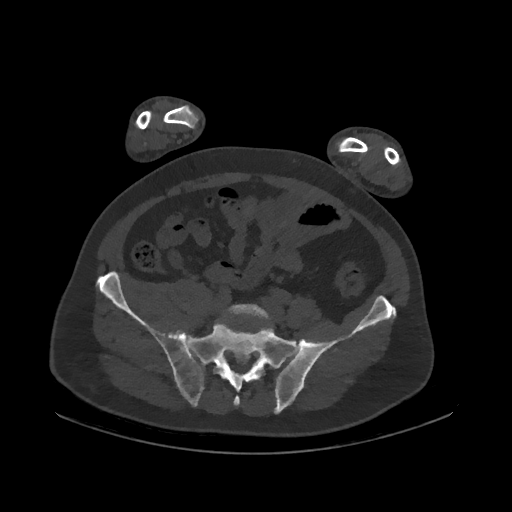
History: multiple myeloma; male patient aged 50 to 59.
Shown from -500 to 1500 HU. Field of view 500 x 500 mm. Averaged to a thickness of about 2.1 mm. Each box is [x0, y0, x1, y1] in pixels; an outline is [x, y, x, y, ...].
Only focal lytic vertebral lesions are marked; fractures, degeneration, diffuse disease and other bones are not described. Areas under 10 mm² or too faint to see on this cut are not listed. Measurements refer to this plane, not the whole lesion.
CT, axial slice, full field of view, monoenergetic 40 keV image; non-contrast, dual-layer spectral CT.
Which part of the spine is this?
The slice lies in the lumbar spine.
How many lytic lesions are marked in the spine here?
No lytic lesion is recorded on this cut.